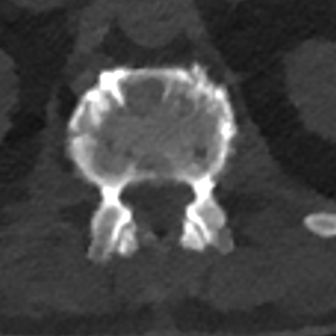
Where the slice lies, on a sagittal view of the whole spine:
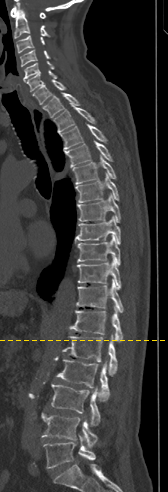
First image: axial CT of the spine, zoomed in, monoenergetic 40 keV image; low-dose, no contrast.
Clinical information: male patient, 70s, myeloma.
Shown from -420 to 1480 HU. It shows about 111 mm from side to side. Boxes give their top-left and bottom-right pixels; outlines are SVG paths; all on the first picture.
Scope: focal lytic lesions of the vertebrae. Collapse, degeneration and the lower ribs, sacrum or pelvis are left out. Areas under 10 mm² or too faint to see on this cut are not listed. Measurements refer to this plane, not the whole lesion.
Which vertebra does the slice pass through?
Levels in the slice: T12 and L1.
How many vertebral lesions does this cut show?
One osteolytic lesion.
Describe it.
- 4 by 3 mm osteolytic lesion, at x1=195 y1=149 x2=206 y2=157.